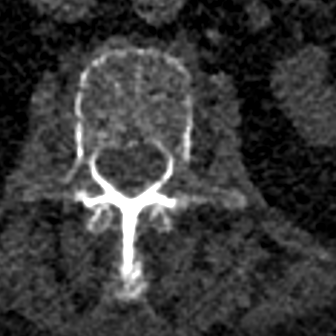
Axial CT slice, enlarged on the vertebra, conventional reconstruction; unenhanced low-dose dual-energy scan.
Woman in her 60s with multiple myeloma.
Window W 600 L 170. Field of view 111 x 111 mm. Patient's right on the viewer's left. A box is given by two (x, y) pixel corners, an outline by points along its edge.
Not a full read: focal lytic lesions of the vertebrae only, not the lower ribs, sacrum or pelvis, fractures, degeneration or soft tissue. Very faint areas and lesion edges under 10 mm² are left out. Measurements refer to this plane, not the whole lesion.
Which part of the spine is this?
The slice lies in the lumbar spine.
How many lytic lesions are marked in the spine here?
One focal lytic lesion.
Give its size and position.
Focal lytic lesion, 0.8 x 0.6 cm, at (161, 124)-(183, 145).